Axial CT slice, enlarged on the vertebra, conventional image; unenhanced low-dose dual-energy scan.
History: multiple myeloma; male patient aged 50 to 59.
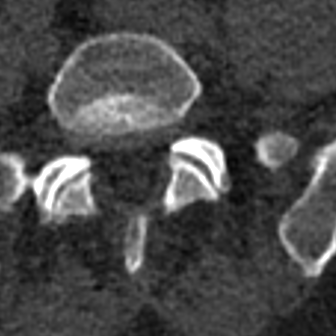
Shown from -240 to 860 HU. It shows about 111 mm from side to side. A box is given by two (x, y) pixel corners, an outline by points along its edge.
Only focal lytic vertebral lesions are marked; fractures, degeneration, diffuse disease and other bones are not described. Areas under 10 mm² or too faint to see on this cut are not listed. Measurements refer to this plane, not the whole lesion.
Region: lumbar spine.
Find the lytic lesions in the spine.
[{"label": "lytic lesion", "size": "12 x 6 mm", "location": "(78, 43)-(110, 65)"}]